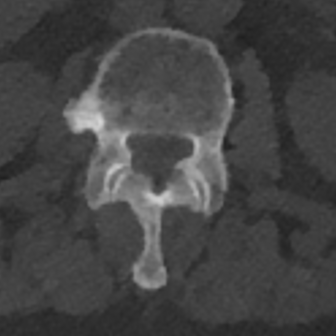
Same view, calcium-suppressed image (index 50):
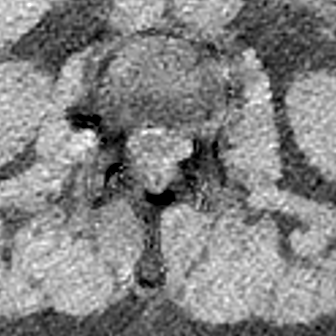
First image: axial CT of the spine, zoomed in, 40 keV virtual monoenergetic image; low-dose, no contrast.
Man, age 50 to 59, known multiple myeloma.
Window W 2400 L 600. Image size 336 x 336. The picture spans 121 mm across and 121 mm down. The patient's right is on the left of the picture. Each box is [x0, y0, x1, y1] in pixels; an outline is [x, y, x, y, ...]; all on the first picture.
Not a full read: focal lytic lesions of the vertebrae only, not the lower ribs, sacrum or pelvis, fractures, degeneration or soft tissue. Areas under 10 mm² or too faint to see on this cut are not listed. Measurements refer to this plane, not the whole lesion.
The slice lies in the lumbar spine.
Vertebra: [67, 28, 233, 213].
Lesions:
No focal lytic lesion is marked on this image.